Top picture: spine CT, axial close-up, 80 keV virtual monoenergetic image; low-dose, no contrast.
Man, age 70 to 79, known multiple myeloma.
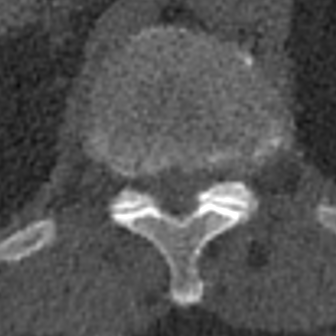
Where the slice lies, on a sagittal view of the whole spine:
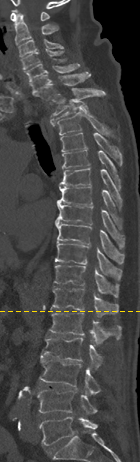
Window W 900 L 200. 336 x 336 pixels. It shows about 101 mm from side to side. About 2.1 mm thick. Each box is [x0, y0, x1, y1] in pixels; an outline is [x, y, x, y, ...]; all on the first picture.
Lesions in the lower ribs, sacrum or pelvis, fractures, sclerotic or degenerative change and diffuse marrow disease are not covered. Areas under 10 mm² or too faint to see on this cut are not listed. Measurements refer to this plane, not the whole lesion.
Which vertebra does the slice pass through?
Levels in the slice: T12 and L1.
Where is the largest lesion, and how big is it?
No lytic lesion is recorded on this cut.